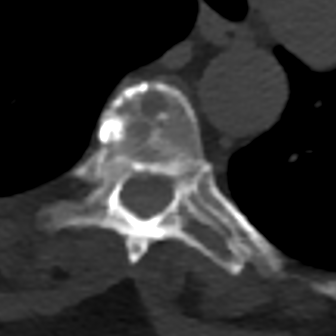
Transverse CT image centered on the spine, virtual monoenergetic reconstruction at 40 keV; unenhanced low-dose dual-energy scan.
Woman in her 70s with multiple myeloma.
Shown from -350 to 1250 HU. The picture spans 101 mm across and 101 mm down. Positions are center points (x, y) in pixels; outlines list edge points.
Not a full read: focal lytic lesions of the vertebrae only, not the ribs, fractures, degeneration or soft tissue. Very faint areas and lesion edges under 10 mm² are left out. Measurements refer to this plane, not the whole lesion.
The slice lies in the thoracic spine.
Levels in the slice: T5 and T6.
Lesions:
Focal lytic lesion, 14 x 11 mm, outline (148, 91) (158, 91) (168, 101) (168, 107) (154, 115) (153, 120) (159, 124) (157, 127) (149, 127) (142, 133) (136, 133) (135, 121) (129, 117) (126, 105) (132, 109) (139, 109).
In all, one focal lytic lesion on this image.